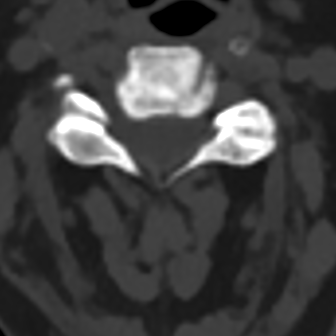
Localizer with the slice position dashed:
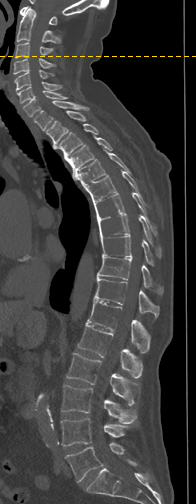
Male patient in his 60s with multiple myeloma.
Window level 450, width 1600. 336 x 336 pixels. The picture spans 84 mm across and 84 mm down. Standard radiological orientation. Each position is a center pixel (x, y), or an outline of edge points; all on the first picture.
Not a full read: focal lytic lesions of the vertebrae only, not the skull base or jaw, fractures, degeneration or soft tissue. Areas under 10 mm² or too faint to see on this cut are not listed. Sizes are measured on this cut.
First image: spine CT, axial close-up, monoenergetic 40 keV image; unenhanced low-dose dual-energy scan.
The slice cuts parts of C3 and C4.
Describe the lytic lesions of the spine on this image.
No focal lytic lesion is marked on this image.